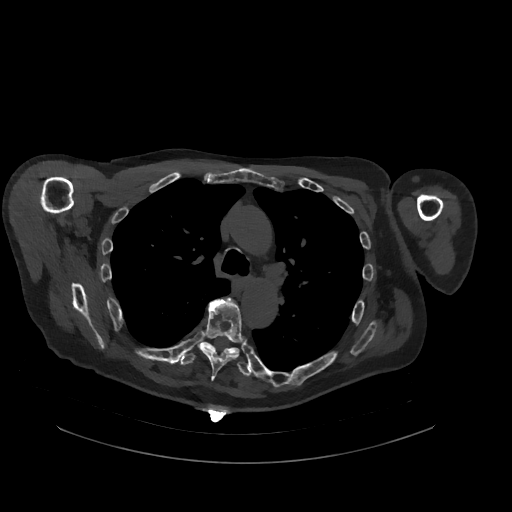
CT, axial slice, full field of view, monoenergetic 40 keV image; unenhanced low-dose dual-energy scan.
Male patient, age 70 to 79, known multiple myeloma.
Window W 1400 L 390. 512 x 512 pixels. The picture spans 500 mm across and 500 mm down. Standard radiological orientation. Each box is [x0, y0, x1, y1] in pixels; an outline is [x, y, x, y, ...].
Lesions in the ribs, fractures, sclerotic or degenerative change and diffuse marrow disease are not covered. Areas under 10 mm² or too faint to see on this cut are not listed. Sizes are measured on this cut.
The slice lies in the thoracic spine.
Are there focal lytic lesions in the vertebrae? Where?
- 21 mm focal lytic lesion, in 2 parts (size of the first), [210, 314, 230, 330] and [237, 327, 238, 333].